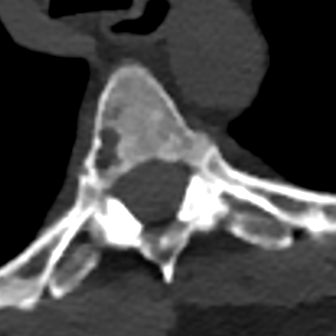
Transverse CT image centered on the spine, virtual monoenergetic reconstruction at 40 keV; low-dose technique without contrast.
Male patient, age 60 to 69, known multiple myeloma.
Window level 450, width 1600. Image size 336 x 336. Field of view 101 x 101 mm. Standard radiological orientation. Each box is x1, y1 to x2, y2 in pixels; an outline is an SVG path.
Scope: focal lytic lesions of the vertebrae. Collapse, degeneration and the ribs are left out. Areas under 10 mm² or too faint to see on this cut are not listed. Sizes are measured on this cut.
Region: thoracic spine.
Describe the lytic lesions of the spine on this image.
[{"label": "lytic lesion", "size": "1.4 x 0.8 cm", "location": "outline M106 127L120 135V140L114 147V154L122 160L103 168L99 173L95 166V154L101 144L102 131Z"},
{"label": "lytic lesion", "size": "0.5 x 0.4 cm", "location": "x1=105 y1=107 x2=117 y2=119"}]